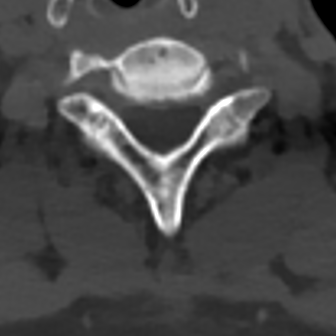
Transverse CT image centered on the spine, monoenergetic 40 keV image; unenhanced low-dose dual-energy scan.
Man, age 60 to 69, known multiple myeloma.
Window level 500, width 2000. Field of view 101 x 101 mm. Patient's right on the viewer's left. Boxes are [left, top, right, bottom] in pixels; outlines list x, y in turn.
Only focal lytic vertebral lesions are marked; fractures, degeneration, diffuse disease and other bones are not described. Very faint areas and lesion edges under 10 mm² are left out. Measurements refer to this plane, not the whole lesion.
Cervical spine.
Levels in the slice: C6 and C7.
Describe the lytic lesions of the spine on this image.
No lytic lesion was outlined on this cut.